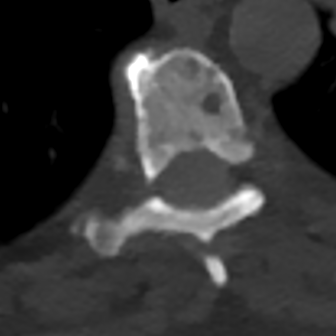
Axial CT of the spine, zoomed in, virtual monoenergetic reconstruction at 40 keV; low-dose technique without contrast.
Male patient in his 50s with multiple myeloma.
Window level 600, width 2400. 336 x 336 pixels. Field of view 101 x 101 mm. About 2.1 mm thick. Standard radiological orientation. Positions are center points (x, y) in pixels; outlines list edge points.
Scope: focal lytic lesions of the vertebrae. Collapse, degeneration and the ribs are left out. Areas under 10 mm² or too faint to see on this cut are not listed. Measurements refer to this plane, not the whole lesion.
The slice lies in the thoracic spine.
The slice cuts parts of T5 and T6.
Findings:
[{"label": "lytic lesion", "size": "0.4 x 0.3 cm", "location": "center (192, 67)"},
{"label": "lytic lesion", "size": "0.7 x 0.6 cm", "location": "center (211, 104)"}]